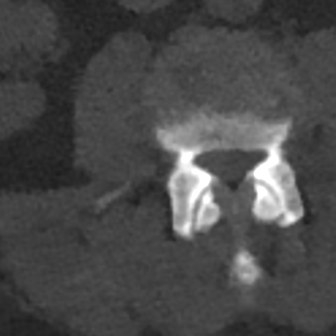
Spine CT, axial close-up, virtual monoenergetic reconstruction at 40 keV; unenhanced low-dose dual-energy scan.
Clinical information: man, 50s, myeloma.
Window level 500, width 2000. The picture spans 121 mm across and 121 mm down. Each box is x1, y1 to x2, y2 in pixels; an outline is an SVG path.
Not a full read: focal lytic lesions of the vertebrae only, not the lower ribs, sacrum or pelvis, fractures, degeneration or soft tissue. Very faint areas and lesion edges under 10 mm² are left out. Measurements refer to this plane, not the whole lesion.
Region: lumbar spine.
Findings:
No lytic lesion was outlined on this cut.